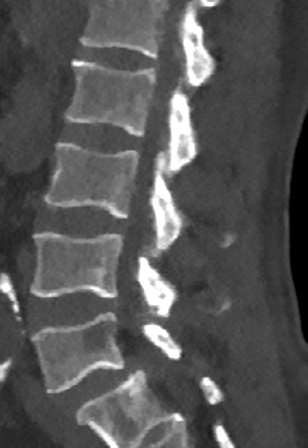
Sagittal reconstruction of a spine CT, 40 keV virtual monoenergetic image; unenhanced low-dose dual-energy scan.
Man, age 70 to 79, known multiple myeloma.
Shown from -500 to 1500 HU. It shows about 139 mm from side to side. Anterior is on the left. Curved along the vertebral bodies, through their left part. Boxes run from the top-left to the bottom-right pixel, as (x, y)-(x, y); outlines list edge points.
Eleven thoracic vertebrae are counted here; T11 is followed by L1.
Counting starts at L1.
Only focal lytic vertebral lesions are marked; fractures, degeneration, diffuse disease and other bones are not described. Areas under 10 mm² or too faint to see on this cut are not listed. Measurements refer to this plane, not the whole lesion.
The image shows L1 to L5.
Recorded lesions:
[{"label": "osteolytic lesion", "size": "16 by 11 mm", "location": "(84, 321)-(110, 350)"}]